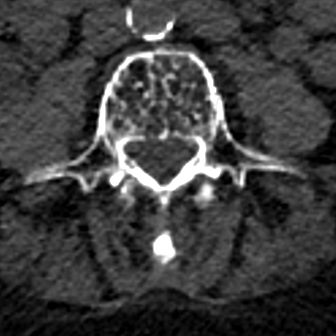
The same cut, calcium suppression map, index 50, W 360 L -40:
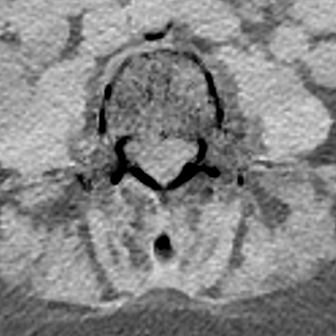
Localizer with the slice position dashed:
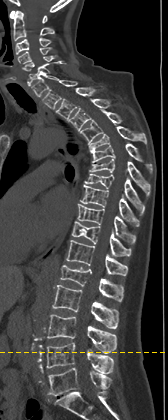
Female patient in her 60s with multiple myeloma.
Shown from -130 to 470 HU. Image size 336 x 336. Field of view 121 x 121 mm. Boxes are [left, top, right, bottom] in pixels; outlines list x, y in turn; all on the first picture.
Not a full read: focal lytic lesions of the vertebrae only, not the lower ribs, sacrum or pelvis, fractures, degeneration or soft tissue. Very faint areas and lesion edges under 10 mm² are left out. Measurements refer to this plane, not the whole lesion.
Top picture: spine CT, axial close-up, conventional reconstruction; non-contrast, dual-layer spectral CT.
Levels in the slice: L3 and L4.
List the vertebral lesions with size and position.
28 by 13 mm osteolytic lesion, in 3 parts (size of the first), outline [164, 57, 176, 70, 187, 63, 201, 71, 204, 77, 204, 98, 210, 103, 210, 111, 206, 121, 203, 121, 196, 102, 192, 102, 189, 97, 180, 93, 173, 94, 170, 91, 170, 83, 175, 74, 165, 72, 162, 64], outline [157, 72, 161, 75, 163, 88, 163, 96, 158, 104, 165, 106, 168, 101, 173, 101, 179, 107, 172, 112, 172, 115, 180, 121, 182, 129, 173, 130, 163, 127, 157, 135, 147, 135, 145, 132, 146, 125, 153, 121, 148, 110, 156, 104, 154, 82] and outline [136, 60, 141, 60, 147, 69, 149, 86, 142, 93, 142, 100, 146, 101, 147, 104, 144, 105, 142, 100, 138, 100, 132, 108, 128, 108, 126, 101, 116, 94, 116, 88, 128, 76, 129, 64].
11 by 8 mm osteolytic lesion, outline [219, 139, 228, 142, 234, 148, 237, 154, 237, 160, 234, 164, 220, 162, 214, 156, 213, 149].